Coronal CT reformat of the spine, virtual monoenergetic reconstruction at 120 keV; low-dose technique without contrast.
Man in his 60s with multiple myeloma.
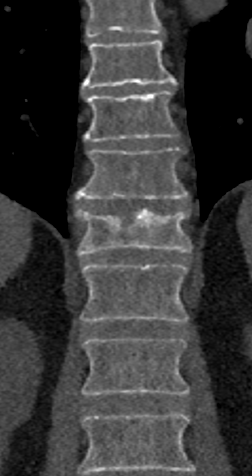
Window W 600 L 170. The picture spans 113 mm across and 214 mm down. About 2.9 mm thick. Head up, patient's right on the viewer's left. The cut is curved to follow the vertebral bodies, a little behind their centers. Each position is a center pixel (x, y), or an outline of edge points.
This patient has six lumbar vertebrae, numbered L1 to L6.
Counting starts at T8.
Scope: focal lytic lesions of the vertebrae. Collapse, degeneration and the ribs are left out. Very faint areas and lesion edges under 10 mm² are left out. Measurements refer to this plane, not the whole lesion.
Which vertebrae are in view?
Vertebrae in view: T8 to L3.
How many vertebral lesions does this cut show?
Three osteolytic lesions.
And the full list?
5 by 4 mm osteolytic lesion, at center (124, 188).
8 by 5 mm osteolytic lesion, in 2 parts (size of the first), center (99, 226) and center (98, 240).
6 by 3 mm osteolytic lesion, at center (169, 352).